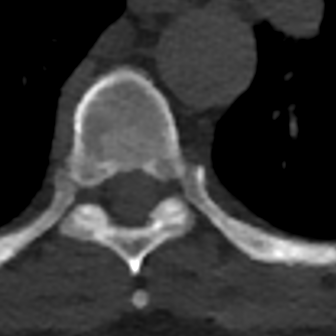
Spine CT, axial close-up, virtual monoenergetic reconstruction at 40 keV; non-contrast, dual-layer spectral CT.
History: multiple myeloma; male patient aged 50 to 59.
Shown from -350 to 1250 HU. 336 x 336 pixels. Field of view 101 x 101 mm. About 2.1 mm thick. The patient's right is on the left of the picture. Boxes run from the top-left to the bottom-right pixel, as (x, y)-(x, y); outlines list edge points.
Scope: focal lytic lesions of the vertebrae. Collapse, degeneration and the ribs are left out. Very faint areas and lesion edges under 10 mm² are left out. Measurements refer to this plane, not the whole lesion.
Region: thoracic spine.
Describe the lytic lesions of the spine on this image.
No lytic lesion is recorded on this cut.